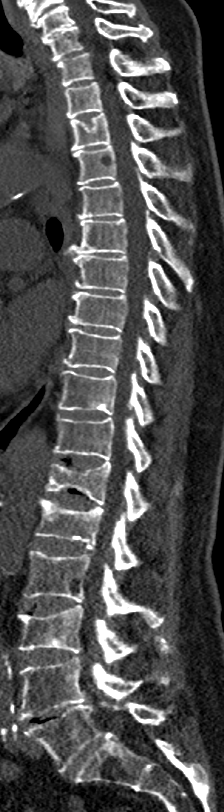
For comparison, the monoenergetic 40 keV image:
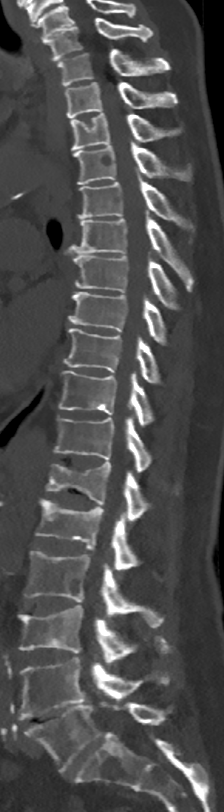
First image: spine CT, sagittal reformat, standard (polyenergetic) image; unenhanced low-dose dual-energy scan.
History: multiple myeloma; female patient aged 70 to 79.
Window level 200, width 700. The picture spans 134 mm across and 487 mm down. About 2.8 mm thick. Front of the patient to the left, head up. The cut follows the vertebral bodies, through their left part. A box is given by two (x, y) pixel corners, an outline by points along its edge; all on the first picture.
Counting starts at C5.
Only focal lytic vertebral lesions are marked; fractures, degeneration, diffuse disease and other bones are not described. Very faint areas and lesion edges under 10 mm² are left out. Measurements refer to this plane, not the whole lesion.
Vertebrae in view: C5 to L5.
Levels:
C5: (25, 0)-(62, 23); C6: (33, 0)-(135, 40); C7: (45, 18)-(152, 60); T1: (57, 49)-(169, 85); T2: (65, 82)-(177, 117); T3: (71, 113)-(164, 149); T4: (74, 143)-(189, 183); T5: (79, 181)-(192, 229); T6: (70, 212)-(192, 289); T7: (74, 255)-(175, 309); T8: (69, 292)-(165, 343); T9: (63, 329)-(158, 382); T10: (59, 371)-(152, 425); T11: (54, 418)-(152, 471); T12: (46, 462)-(149, 520); L1: (36, 499)-(138, 569); L2: (24, 551)-(163, 626); L3: (18, 606)-(169, 662); L4: (18, 659)-(167, 719); L5: (27, 704)-(164, 771)
Recorded lesions:
Focal osteolytic lesion, 1.2 x 0.5 cm, at (125, 91)-(142, 105).
Focal osteolytic lesion, 0.7 x 0.3 cm, at (140, 133)-(150, 137).
Focal osteolytic lesion, 0.7 x 0.6 cm, at (100, 156)-(110, 165).
Focal osteolytic lesion, 1.2 x 0.5 cm, at (88, 226)-(96, 245); about 60 HU inside.
Focal osteolytic lesion, 0.9 x 0.6 cm, at (74, 352)-(87, 362); about 80 HU inside.
Focal osteolytic lesion, 0.6 x 0.5 cm, at (68, 378)-(76, 386).
Focal osteolytic lesion, 1.3 x 0.8 cm, at (43, 520)-(63, 533); about 70 HU inside.
Focal osteolytic lesion, 1.0 x 0.6 cm, at (69, 579)-(79, 595); about -20 HU inside.
Focal osteolytic lesion, 1.6 x 0.4 cm, at (76, 712)-(92, 734).